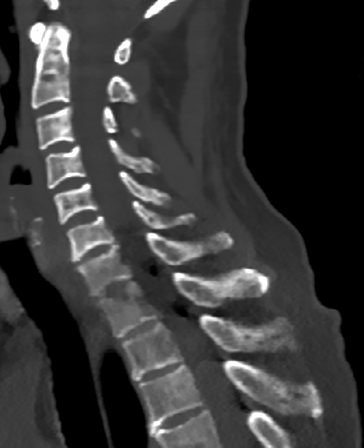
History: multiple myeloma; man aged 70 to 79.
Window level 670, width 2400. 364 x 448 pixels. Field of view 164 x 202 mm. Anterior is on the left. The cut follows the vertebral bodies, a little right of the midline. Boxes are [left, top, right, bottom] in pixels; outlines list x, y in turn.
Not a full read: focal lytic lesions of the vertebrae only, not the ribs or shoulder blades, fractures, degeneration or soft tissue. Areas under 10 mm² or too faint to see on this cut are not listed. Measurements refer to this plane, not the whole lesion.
Sagittal reconstruction of a spine CT, virtual monoenergetic reconstruction at 40 keV; low-dose, no contrast.
The image shows C1 to T4.
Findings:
[{"label": "osteolytic lesion", "size": "0.6 x 0.3 cm", "location": "[41, 75, 53, 81]"},
{"label": "osteolytic lesion", "size": "0.4 x 0.3 cm", "location": "[80, 197, 86, 204]"}]